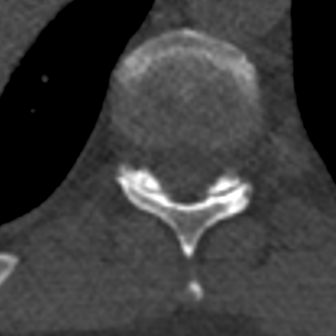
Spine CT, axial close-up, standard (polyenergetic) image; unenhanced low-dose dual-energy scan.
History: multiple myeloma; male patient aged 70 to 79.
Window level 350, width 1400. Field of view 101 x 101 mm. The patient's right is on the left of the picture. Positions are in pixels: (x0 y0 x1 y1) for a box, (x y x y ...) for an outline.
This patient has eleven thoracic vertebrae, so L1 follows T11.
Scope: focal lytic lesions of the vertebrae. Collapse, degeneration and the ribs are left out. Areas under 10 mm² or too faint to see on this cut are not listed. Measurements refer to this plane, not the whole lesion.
Region: thoracic spine.
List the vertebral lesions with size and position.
No focal lytic lesion is marked on this image.